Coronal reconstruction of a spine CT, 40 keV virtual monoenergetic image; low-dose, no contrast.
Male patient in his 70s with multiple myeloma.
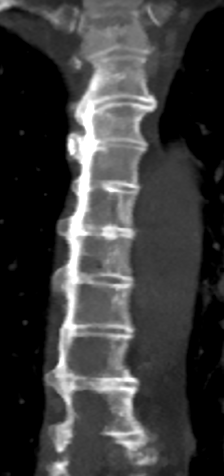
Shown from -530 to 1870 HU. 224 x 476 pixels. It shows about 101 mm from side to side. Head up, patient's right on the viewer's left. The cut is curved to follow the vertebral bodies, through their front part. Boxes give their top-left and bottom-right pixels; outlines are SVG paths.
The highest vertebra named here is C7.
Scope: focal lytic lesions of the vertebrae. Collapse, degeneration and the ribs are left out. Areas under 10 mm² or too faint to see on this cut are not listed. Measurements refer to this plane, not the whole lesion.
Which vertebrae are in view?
Vertebrae in view: C7 to T10.
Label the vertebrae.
C7: x1=83 y1=0 x2=141 y2=8
T1: x1=79 y1=10 x2=152 y2=59
T2: x1=77 y1=55 x2=154 y2=112
T3: x1=77 y1=102 x2=154 y2=145
T4: x1=79 y1=145 x2=144 y2=188
T5: x1=68 y1=187 x2=136 y2=231
T6: x1=57 y1=231 x2=132 y2=280
T7: x1=59 y1=278 x2=133 y2=331
T8: x1=51 y1=331 x2=136 y2=382
T9: x1=52 y1=382 x2=145 y2=448
T10: x1=47 y1=442 x2=156 y2=475
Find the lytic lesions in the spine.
10 x 8 mm lytic lesion, at x1=81 y1=256 x2=102 y2=272.
22 x 17 mm lytic lesion, outline M78 337H95L108 340V349L103 352L106 354V370L102 369L98 372L82 374L79 370L69 367L70 350Z.
21 x 18 mm lytic lesion, outline M83 390H89L101 395L108 403L112 419L108 420L100 431L73 428L75 421H79L83 414L77 412L72 403L77 391Z.
Partly shown lytic lesion, outline M99 446L110 449L112 452H120L115 455L120 457L116 458L115 462L111 457L107 459L116 470L125 471L129 466H132L136 471L128 475H71L68 470L72 459L70 450Z.